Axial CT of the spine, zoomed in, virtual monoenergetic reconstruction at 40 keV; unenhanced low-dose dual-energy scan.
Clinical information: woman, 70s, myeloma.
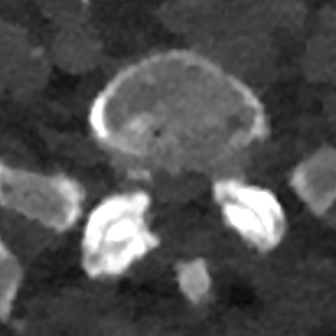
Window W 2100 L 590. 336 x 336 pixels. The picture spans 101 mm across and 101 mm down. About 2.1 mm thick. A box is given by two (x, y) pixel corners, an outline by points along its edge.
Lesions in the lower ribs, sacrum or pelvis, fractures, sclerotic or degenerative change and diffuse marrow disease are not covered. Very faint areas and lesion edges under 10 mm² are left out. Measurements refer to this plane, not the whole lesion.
Region: lumbar spine.
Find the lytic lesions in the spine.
5 x 5 mm focal osteolytic lesion, at (228, 114)-(243, 130).